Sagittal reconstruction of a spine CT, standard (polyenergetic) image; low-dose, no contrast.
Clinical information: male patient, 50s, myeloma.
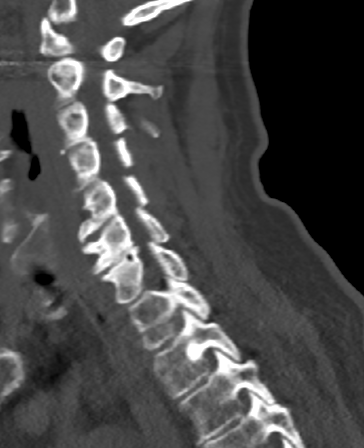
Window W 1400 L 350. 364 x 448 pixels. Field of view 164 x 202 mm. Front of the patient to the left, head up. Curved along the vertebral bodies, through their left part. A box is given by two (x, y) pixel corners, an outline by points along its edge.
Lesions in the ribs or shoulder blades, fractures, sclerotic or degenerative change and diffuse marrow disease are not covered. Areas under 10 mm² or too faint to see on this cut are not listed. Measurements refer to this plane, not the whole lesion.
The image shows C1 to T4.
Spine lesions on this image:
| Label | Size on this cut | Position |
|---|---|---|
| osteolytic lesion | 4 x 3 mm | (121, 287)-(130, 294) |
| osteolytic lesion | 10 x 7 mm | seen as 2 separate areas, of which the first was measured, (137, 308)-(157, 322) and (144, 329)-(163, 340) |
| osteolytic lesion | 9 x 6 mm | seen as 2 separate areas, of which the first was measured, (169, 372)-(185, 387) and (168, 359)-(179, 364) |
| osteolytic lesion | 22 x 13 mm | outline (190, 400) (217, 401) (220, 406) (236, 404) (238, 409) (232, 415) (226, 415) (222, 423) (216, 422) (214, 424) (215, 427) (209, 429) (206, 425) (206, 416) (208, 412) (199, 411) (198, 410) (202, 408) (191, 405) |